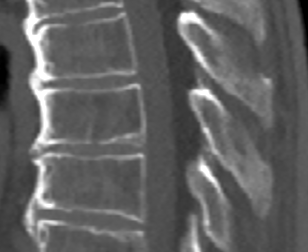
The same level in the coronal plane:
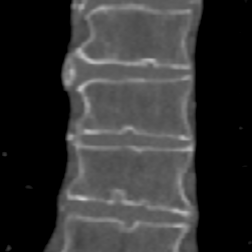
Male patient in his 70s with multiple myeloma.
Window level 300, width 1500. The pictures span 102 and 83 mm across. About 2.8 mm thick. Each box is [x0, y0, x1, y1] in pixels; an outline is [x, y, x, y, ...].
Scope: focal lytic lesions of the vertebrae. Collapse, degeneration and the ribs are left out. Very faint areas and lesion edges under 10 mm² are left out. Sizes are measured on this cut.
Spine CT, one level in sagittal and coronal reformats, standard (polyenergetic) image; low-dose, no contrast.
The pictures show the thoracic spine.
Centered on T7. Neighbors in view: T5, T6, T8 and T9.
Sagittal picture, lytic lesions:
No lytic lesion was outlined on this cut.
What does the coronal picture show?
No lytic lesion is recorded on this cut.